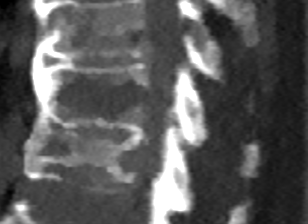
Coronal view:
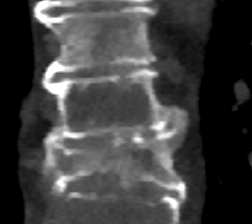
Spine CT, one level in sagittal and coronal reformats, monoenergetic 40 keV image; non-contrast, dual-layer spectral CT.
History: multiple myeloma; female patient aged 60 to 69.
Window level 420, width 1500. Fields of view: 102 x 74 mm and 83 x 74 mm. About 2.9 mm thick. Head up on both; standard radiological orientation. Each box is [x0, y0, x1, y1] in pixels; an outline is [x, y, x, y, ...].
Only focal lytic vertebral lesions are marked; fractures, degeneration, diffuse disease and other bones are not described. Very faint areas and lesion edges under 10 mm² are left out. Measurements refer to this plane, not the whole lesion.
Thoracic spine.
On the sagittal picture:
Osteolytic lesion, 10 x 5 mm, at [71, 20, 91, 46]. Osteolytic lesion, 7 x 5 mm, at [126, 31, 141, 46]. 28 x 15 mm osteolytic lesion, outline [79, 74, 92, 78, 108, 74, 109, 81, 114, 85, 133, 80, 139, 87, 139, 100, 113, 121, 78, 115, 73, 108, 62, 105, 57, 97, 61, 88]. Osteolytic lesion, 10 x 6 mm, at [42, 137, 70, 155]. Osteolytic lesion, partly visible, outline [39, 180, 75, 183, 87, 192, 104, 195, 103, 223, 37, 223, 30, 217, 33, 206, 24, 197, 24, 191, 28, 182].
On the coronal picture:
Osteolytic lesion, 8 x 5 mm, at [94, 25, 110, 49]. Osteolytic lesion, 28 x 16 mm, outline [109, 82, 123, 90, 140, 84, 148, 97, 148, 118, 129, 126, 117, 122, 98, 126, 91, 119, 82, 131, 70, 127, 67, 123, 67, 97, 73, 86, 83, 92, 92, 83, 106, 85]. Osteolytic lesion, 10 x 6 mm, at [132, 149, 155, 171]. Osteolytic lesion, partly visible, outline [73, 198, 87, 201, 116, 201, 121, 198, 147, 205, 160, 202, 169, 211, 170, 222, 58, 223, 61, 202].
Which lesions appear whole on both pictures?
Sagittal [71, 20, 91, 46] matches coronal [94, 25, 110, 49]; AP 7 mm, transverse 5 mm, craniocaudal 9 mm.
Sagittal [57, 74, 139, 121] matches coronal [67, 82, 148, 131]; AP 27 mm, transverse 27 mm, craniocaudal 16 mm.
The lesion at [42, 137, 70, 155] (sagittal) is the one at [132, 149, 155, 171] (coronal): 9 mm front to back, 8 mm side to side, 7 mm tall.